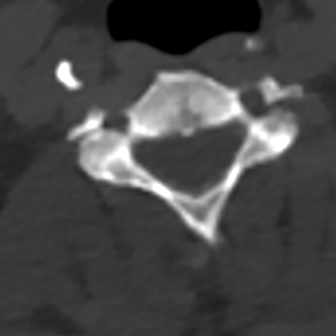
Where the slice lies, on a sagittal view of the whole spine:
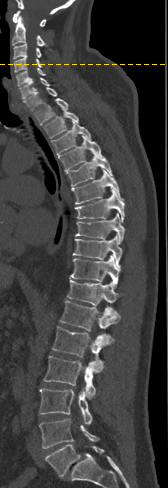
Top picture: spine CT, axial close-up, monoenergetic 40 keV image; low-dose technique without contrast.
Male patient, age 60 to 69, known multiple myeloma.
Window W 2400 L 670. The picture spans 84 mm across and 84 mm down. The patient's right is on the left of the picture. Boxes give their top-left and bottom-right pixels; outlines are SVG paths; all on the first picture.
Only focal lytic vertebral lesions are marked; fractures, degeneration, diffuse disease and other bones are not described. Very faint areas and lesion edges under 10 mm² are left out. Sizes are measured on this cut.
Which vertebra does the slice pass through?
The slice passes through C4.
C4 lies at x1=68 y1=70 x2=301 y2=239.
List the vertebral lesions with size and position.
No lytic lesion was outlined on this cut.